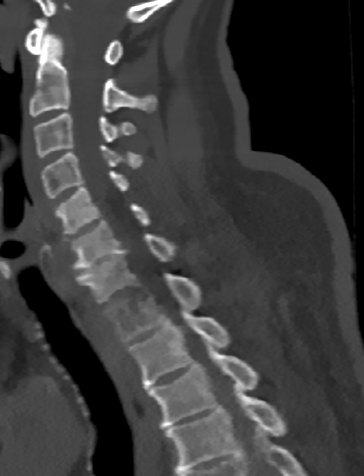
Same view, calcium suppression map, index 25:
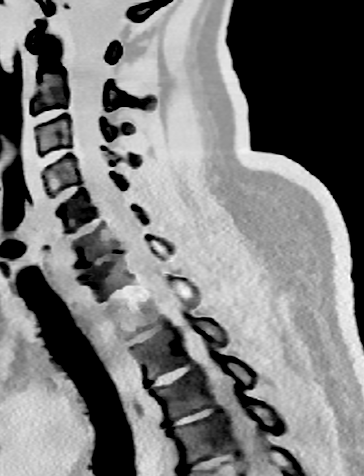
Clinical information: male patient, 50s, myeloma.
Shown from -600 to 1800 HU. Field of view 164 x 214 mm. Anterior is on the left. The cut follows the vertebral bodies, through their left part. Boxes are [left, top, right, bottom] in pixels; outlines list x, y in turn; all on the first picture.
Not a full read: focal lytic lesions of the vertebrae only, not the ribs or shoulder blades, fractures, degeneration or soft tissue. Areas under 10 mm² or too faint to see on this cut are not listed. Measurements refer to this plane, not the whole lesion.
Top picture: spine CT, sagittal reformat, monoenergetic 40 keV image; unenhanced low-dose dual-energy scan.
The image shows C1 to T5.
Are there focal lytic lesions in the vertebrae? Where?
- 0.5 x 0.4 cm lytic lesion, at [49, 179, 57, 188].
- 1.2 x 0.8 cm lytic lesion, in 2 parts (size of the first), [127, 287, 146, 313] and [116, 309, 135, 330].
- Partly shown lytic lesion, at [227, 467, 234, 475].